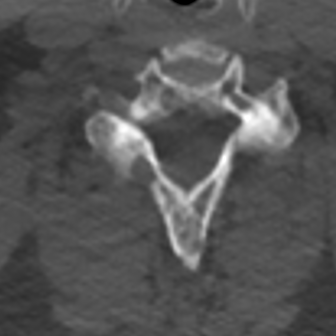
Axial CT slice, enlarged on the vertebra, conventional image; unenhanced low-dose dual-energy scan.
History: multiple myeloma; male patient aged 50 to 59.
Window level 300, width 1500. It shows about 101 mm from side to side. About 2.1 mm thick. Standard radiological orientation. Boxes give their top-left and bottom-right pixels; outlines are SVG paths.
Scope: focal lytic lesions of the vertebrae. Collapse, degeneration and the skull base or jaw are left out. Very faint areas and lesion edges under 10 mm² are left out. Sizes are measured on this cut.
Region: cervical spine.
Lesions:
[{"label": "focal osteolytic lesion", "size": "16 by 8 mm", "location": "in 3 parts (size of the first), x1=154 y1=103 x2=205 y2=131, x1=222 y1=80 x2=246 y2=108 and x1=160 y1=87 x2=172 y2=108", "density": "about -30 HU inside"}]